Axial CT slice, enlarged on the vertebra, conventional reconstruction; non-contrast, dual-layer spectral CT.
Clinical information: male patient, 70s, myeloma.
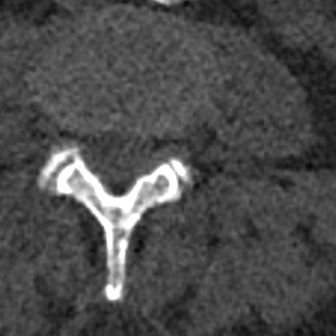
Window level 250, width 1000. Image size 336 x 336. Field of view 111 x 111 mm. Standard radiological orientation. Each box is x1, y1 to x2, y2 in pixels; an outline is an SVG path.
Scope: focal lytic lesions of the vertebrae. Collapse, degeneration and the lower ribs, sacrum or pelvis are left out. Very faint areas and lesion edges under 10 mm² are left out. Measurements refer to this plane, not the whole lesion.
Region: lumbar spine.
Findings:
No focal lytic lesion is marked on this image.